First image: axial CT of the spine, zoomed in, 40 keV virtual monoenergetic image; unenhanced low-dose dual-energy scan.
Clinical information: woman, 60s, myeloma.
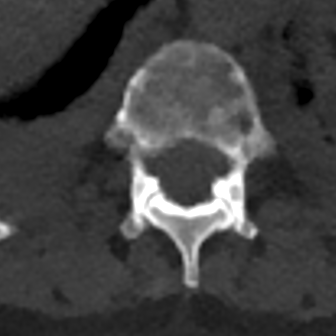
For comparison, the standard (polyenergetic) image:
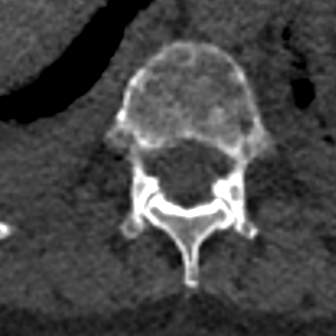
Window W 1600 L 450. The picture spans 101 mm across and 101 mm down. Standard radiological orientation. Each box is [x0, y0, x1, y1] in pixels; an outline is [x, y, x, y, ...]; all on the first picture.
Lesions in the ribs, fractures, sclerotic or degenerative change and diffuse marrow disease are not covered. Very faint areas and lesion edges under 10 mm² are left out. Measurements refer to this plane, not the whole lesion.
The slice lies in the thoracic spine.
Lesions:
| Finding | Size | Location |
|---|---|---|
| focal lytic lesion | 11 x 6 mm | outline [226, 63, 230, 65, 230, 70, 225, 76, 227, 84, 232, 88, 240, 88, 240, 95, 237, 98, 230, 96, 227, 89, 212, 77, 212, 74] |
| focal lytic lesion | 8 x 6 mm | outline [244, 113, 253, 117, 253, 125, 247, 132, 242, 133, 229, 122, 233, 115] |